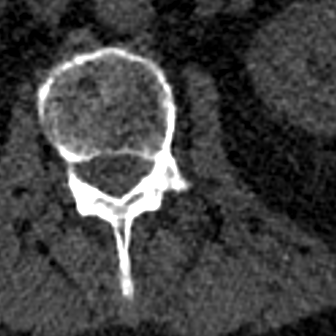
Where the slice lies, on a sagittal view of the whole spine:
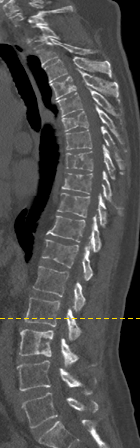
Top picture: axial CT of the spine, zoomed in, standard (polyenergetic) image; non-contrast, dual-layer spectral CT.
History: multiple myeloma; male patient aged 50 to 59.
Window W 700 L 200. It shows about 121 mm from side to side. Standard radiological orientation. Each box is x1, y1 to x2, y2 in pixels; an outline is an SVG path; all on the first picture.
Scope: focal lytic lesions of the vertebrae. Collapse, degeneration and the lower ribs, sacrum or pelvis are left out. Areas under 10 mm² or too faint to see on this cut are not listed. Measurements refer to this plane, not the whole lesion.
This is L2.
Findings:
[{"label": "osteolytic lesion", "size": "9 mm", "location": "outline M86 75L97 84V94L94 96L76 85L77 81Z"}]